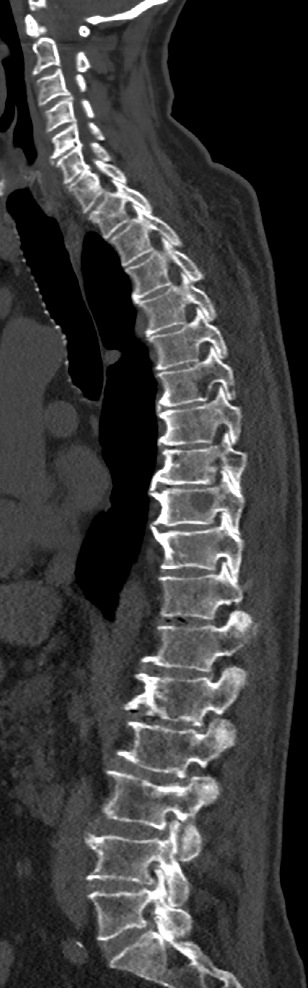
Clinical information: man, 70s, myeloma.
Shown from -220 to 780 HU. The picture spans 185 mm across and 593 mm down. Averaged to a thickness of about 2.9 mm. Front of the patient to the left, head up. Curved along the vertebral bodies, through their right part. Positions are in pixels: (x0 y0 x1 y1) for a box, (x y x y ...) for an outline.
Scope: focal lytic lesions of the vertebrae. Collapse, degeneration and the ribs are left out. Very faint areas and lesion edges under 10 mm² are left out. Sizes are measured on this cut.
Spine CT, sagittal reformat, standard (polyenergetic) image; low-dose technique without contrast.
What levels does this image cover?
Vertebrae in view: C1 to L5.
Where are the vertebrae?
C1: (25 14 89 36)
C2: (33 37 89 74)
C3: (36 69 86 104)
C4: (45 97 92 131)
C5: (51 123 103 159)
C6: (56 143 110 182)
C7: (69 161 126 211)
T1: (89 181 151 237)
T2: (111 206 182 264)
T3: (126 239 201 301)
T4: (138 274 216 334)
T5: (149 309 227 369)
T6: (158 348 235 405)
T7: (158 388 240 444)
T8: (150 434 246 490)
T9: (152 472 244 533)
T10: (152 517 243 581)
T11: (160 562 248 621)
T12: (142 611 257 671)
L1: (124 667 246 725)
L2: (118 719 235 777)
L3: (103 771 218 860)
L4: (85 821 188 905)
L5: (89 871 191 939)
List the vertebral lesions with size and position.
Osteolytic lesion, 16 by 10 mm, at (195 373 215 396).
Osteolytic lesion, 14 by 13 mm, at (191 491 213 512).
Osteolytic lesion, 8 by 5 mm, at (175 698 184 710).
Osteolytic lesion, 7 by 6 mm, at (155 743 164 753).
Osteolytic lesion, 13 by 9 mm, seen as 2 separate areas, of which the first was measured, (129 786 147 803) and (152 796 169 804).
Osteolytic lesion, 4 by 3 mm, at (181 802 187 808).